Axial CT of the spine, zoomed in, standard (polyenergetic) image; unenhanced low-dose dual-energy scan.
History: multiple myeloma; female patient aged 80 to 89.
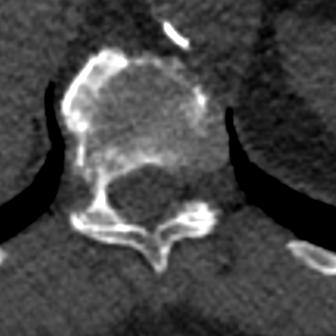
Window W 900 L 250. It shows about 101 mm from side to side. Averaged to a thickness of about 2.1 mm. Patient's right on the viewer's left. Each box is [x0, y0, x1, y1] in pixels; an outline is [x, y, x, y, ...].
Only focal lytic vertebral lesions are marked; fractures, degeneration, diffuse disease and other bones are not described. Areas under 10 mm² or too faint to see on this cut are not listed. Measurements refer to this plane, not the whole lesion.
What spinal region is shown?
Region: thoracic spine.
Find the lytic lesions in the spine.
No lytic lesion was outlined on this cut.